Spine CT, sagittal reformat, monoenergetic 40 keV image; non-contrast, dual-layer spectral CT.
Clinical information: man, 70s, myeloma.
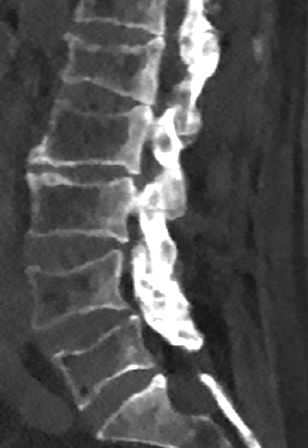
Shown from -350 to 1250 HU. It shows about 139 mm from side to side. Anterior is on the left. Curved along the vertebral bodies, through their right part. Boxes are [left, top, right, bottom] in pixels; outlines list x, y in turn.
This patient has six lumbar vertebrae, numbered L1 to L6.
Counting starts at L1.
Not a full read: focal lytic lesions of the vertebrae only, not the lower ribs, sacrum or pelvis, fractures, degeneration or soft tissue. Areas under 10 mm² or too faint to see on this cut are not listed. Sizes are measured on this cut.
Vertebrae in view: L1 to L6.
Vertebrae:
L1: [74, 0, 216, 63]; L2: [61, 34, 217, 133]; L3: [29, 101, 184, 217]; L4: [27, 173, 175, 279]; L5: [27, 243, 188, 329]; L6: [55, 313, 201, 408]
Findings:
| Label | Size on this cut | Position |
|---|---|---|
| focal lytic lesion | partly shown | [94, 0, 113, 16] |
| focal lytic lesion | 12 x 8 mm | [114, 55, 138, 75] |
| focal lytic lesion | 24 x 17 mm | [41, 187, 80, 229] |
| focal lytic lesion | 12 x 8 mm | in 2 parts (size of the first), [42, 291, 67, 312] and [75, 275, 87, 288] |
| focal lytic lesion | 4 x 3 mm | [79, 387, 86, 394] |